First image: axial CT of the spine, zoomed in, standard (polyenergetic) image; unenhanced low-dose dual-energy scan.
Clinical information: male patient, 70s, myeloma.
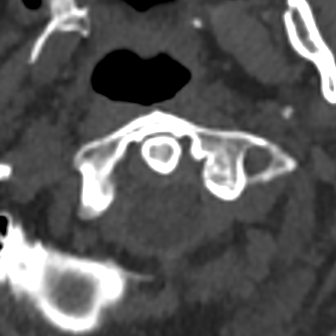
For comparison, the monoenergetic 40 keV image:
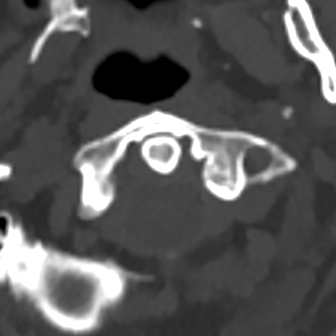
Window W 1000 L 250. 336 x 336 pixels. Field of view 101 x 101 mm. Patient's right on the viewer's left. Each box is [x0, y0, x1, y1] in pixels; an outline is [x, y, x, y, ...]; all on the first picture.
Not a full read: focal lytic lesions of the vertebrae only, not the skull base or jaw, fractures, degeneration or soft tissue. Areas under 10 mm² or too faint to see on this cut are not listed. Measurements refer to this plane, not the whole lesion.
Levels in the slice: C1 and C2.
Recorded lesions:
No focal lytic lesion is marked on this image.